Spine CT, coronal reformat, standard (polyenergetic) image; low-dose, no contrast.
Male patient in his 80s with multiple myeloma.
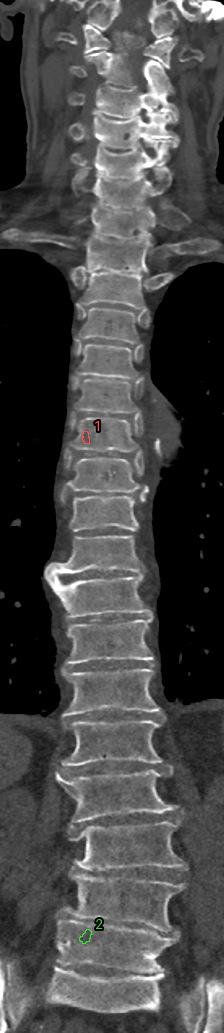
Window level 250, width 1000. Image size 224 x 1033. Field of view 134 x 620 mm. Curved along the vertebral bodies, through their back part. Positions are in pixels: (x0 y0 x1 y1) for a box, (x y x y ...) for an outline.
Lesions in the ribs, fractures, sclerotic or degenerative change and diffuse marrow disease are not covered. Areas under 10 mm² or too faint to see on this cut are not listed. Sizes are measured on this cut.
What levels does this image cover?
Levels shown: C1 to L5.
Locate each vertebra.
C1: (57 24 202 68); C2: (70 52 173 94); C3: (68 81 178 118); C4: (68 110 178 148); C5: (70 140 176 178); C6: (72 167 171 208); C7: (76 200 189 238); T1: (86 234 150 272); T2: (83 271 144 308); T3: (80 308 137 343); T4: (78 344 137 378); T5: (75 379 136 413); T6: (72 418 137 452); T7: (68 458 139 492); T8: (68 496 137 531); T9: (49 536 142 573); T10: (47 574 150 617); T11: (65 619 153 663); T12: (62 668 160 715); L1: (62 721 162 765); L2: (56 770 176 821); L3: (73 822 187 869); L4: (65 874 183 931); L5: (56 920 178 972)
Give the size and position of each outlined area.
1. 7 x 3 mm focal lytic lesion, at (83 432 88 442).
2. 8 x 5 mm focal lytic lesion, at (80 930 90 942).